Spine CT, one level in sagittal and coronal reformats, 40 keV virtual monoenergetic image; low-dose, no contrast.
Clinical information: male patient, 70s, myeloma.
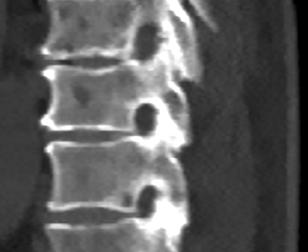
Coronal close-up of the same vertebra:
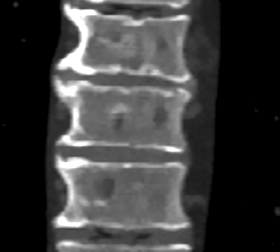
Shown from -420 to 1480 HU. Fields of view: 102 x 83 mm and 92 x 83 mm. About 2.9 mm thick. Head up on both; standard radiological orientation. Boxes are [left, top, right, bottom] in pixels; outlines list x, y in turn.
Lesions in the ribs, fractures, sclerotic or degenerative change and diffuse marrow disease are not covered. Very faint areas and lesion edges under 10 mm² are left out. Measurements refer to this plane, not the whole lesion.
The pictures show the thoracic spine.
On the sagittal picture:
Focal osteolytic lesion, 8 x 5 mm, at [71, 85, 89, 106].
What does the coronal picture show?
Focal osteolytic lesion, 7 x 5 mm, at [153, 106, 167, 127]. 7 x 6 mm focal osteolytic lesion, at [97, 177, 114, 198].
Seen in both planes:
Sagittal [71, 85, 89, 106] matches coronal [153, 106, 167, 127]; AP 6 mm, transverse 5 mm, craniocaudal 7 mm.